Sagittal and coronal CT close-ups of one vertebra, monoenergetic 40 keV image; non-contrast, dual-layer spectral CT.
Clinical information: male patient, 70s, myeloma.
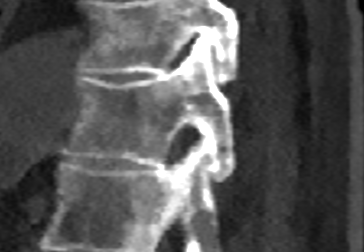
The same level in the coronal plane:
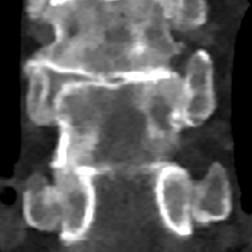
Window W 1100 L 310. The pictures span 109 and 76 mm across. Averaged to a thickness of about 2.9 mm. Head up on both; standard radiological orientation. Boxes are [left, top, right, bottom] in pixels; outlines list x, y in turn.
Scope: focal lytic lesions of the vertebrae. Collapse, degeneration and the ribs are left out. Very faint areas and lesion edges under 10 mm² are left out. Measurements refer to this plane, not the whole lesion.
The pictures show the thoracic spine.
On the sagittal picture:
Lytic lesion, 11 x 7 mm, outline [178, 101, 184, 107, 170, 129, 162, 131, 159, 126, 152, 125, 152, 115, 159, 115, 161, 109].
Lytic lesion, 11 x 7 mm, at [59, 210, 83, 241].
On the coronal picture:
Lytic lesion, 8 x 6 mm, at [150, 104, 169, 129].
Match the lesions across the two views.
The lesion at [151, 101, 184, 131] (sagittal) is the one at [150, 104, 169, 129] (coronal): 10 mm front to back, 6 mm side to side, 9 mm tall.